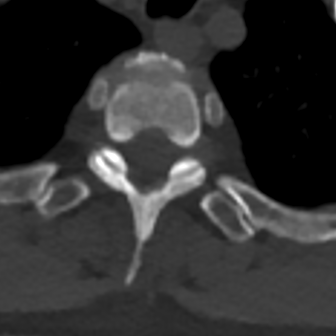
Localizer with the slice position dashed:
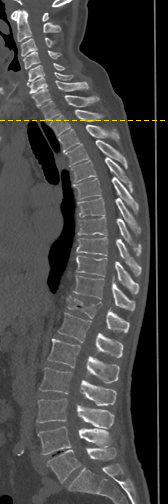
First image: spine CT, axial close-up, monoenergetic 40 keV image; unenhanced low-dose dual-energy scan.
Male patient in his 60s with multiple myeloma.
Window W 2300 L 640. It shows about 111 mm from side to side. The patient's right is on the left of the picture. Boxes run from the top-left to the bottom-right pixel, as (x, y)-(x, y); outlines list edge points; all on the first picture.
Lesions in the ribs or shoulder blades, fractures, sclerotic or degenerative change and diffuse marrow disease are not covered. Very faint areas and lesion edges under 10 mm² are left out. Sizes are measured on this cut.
Levels in the slice: T1, T2 and T3.
Lesions:
No lytic lesion is recorded on this cut.